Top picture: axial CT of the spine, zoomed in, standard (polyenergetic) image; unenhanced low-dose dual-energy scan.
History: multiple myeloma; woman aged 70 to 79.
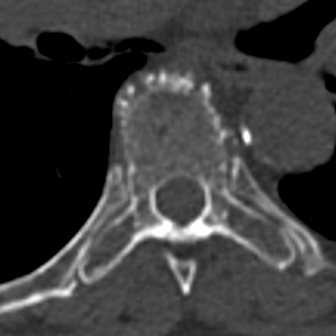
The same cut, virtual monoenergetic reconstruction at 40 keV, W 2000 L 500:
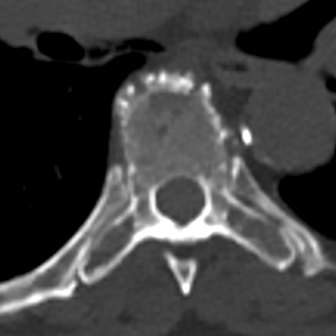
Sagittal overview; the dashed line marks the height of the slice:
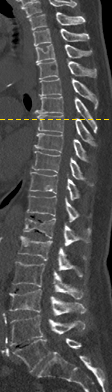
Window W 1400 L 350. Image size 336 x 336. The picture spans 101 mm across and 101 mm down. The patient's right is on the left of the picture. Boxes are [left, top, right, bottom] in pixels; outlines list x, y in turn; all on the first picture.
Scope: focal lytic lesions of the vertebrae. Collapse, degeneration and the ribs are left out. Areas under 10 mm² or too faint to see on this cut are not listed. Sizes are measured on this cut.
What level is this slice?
Levels in the slice: T6 and T7.
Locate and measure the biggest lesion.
- Osteolytic lesion, 13 x 6 mm, at [149, 92, 192, 110].